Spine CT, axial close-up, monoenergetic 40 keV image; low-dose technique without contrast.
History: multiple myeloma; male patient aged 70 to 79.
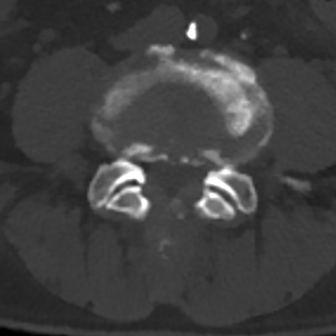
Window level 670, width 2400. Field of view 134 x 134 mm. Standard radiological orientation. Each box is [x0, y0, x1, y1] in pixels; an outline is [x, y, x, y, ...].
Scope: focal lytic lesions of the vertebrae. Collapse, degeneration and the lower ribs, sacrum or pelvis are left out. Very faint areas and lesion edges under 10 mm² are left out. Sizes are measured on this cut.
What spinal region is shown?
Region: lumbar spine.
The slice cuts parts of L4 and L5.
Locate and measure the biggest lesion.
No lytic lesion was outlined on this cut.